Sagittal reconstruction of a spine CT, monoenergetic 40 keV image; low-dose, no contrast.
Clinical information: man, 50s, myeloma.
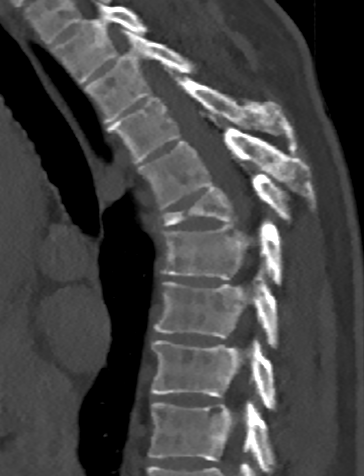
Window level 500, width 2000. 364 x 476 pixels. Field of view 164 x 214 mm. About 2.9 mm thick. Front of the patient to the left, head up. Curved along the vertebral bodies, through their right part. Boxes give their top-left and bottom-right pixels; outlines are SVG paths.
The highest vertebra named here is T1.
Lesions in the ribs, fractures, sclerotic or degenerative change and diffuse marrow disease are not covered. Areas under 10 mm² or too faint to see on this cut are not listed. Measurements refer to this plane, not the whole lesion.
Levels shown: T1 to T11.
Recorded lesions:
- 5 mm focal osteolytic lesion, at x1=104 y1=78 x2=114 y2=87.
- 5 mm focal osteolytic lesion, at x1=178 y1=177 x2=189 y2=183.
- 5 mm focal osteolytic lesion, at x1=173 y1=237 x2=181 y2=247.
- 5 mm focal osteolytic lesion, at x1=214 y1=301 x2=223 y2=309.
- 7 mm focal osteolytic lesion, at x1=182 y1=350 x2=191 y2=363.
- 6 mm focal osteolytic lesion, at x1=197 y1=353 x2=209 y2=363.
- 7 mm focal osteolytic lesion, at x1=208 y1=406 x2=221 y2=416.